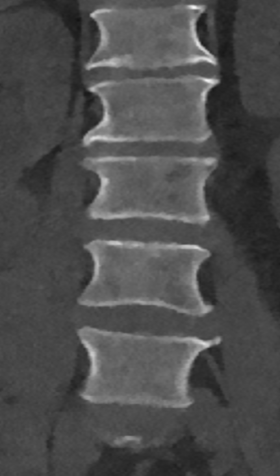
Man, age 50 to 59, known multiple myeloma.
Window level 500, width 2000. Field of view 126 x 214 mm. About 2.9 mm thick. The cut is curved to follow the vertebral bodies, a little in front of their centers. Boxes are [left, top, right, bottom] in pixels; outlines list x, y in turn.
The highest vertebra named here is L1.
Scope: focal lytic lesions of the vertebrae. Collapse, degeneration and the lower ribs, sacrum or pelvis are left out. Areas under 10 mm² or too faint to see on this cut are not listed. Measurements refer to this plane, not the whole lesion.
Spine CT, coronal reformat, virtual monoenergetic reconstruction at 40 keV; non-contrast, dual-layer spectral CT.
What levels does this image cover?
Vertebrae in view: L1 to L5.
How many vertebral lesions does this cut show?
One focal lytic lesion.
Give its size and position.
- 12 x 6 mm focal lytic lesion, at [166, 165, 189, 180].